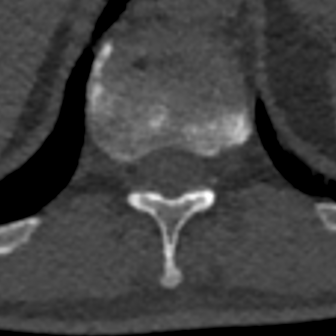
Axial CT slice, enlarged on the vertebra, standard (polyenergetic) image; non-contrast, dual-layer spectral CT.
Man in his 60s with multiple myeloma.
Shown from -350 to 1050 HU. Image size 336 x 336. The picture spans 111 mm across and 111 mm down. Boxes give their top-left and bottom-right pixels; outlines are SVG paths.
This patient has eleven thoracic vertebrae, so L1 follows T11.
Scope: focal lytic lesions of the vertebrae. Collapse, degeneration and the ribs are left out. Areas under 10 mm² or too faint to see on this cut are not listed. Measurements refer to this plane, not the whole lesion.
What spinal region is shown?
The slice lies in the thoracic spine.
The vertebra's cross-section is at x1=89 y1=43 x2=251 y2=288.
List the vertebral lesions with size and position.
No focal lytic lesion is marked on this image.